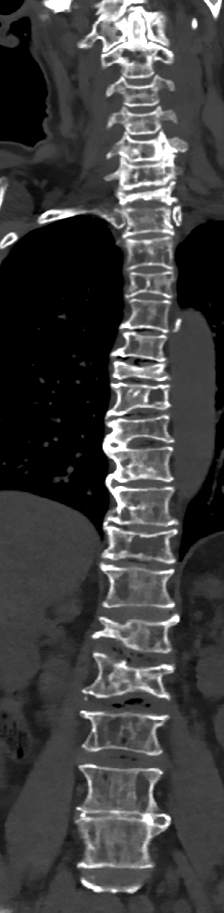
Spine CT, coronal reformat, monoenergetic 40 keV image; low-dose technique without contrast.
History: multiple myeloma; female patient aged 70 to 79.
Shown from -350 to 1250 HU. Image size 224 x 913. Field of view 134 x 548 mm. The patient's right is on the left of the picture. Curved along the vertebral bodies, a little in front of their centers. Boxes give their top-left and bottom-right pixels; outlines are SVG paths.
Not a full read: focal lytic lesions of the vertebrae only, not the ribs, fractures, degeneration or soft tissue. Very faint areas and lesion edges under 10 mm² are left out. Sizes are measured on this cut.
Vertebrae in view: C1 to L5.
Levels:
C1: x1=77 y1=7 x2=169 y2=51
C2: x1=101 y1=9 x2=172 y2=77
C3: x1=106 y1=75 x2=173 y2=106
C4: x1=108 y1=107 x2=174 y2=134
C5: x1=108 y1=132 x2=187 y2=161
C6: x1=105 y1=153 x2=174 y2=187
C7: x1=116 y1=178 x2=176 y2=204
T1: x1=124 y1=207 x2=173 y2=236
T2: x1=126 y1=237 x2=173 y2=268
T3: x1=128 y1=272 x2=173 y2=296
T4: x1=123 y1=299 x2=170 y2=332
T5: x1=113 y1=332 x2=165 y2=360
T6: x1=114 y1=362 x2=168 y2=380
T7: x1=108 y1=384 x2=169 y2=415
T8: x1=103 y1=416 x2=173 y2=448
T9: x1=105 y1=447 x2=172 y2=482
T10: x1=107 y1=486 x2=174 y2=524
T11: x1=103 y1=527 x2=175 y2=561
T12: x1=101 y1=565 x2=173 y2=606
L1: x1=93 y1=616 x2=178 y2=652
L2: x1=82 y1=653 x2=173 y2=697
L3: x1=81 y1=712 x2=167 y2=754
L4: x1=77 y1=765 x2=167 y2=818
L5: x1=77 y1=817 x2=169 y2=867
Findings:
- 16 x 8 mm lytic lesion, at x1=122 y1=49 x2=146 y2=64.
- 6 x 4 mm lytic lesion, at x1=146 y1=123 x2=154 y2=129.
- 9 x 7 mm lytic lesion, at x1=141 y1=145 x2=153 y2=156.
- 12 x 8 mm lytic lesion, in 2 parts (size of the first), x1=137 y1=168 x2=156 y2=180 and x1=128 y1=170 x2=135 y2=183.
- 11 x 8 mm lytic lesion, in 2 parts (size of the first), x1=133 y1=248 x2=149 y2=262 and x1=155 y1=247 x2=169 y2=263.
- 9 x 6 mm lytic lesion, at x1=135 y1=276 x2=145 y2=288.
- 14 x 7 mm lytic lesion, in 2 parts (size of the first), x1=150 y1=305 x2=164 y2=325 and x1=139 y1=306 x2=147 y2=322.
- 11 x 8 mm lytic lesion, at x1=125 y1=337 x2=139 y2=352.
- 11 x 8 mm lytic lesion, at x1=148 y1=389 x2=164 y2=403.
- 14 x 10 mm lytic lesion, in 2 parts (size of the first), x1=145 y1=420 x2=164 y2=436 and x1=137 y1=423 x2=141 y2=433.
- 7 x 5 mm lytic lesion, at x1=121 y1=458 x2=130 y2=468.
- 8 x 6 mm lytic lesion, in 3 parts (size of the first), x1=120 y1=508 x2=130 y2=520, x1=129 y1=493 x2=139 y2=505 and x1=152 y1=507 x2=159 y2=517.
- 31 x 13 mm lytic lesion, outline M159 535L164 536V549L159 555L153 556L141 552L131 553L127 549H121L119 552L115 551L119 541L115 539L116 537L125 539L123 541L124 542H130L135 536L152 538Z.
- 17 x 9 mm lytic lesion, at x1=115 y1=573 x2=130 y2=600.
- 6 x 4 mm lytic lesion, at x1=121 y1=631 x2=130 y2=637.
- 14 x 8 mm lytic lesion, at x1=149 y1=626 x2=162 y2=646.
- 17 x 8 mm lytic lesion, at x1=101 y1=665 x2=113 y2=693.
- 8 x 5 mm lytic lesion, in 2 parts (size of the first), x1=149 y1=680 x2=160 y2=688 and x1=119 y1=683 x2=126 y2=689.
- 21 x 15 mm lytic lesion, in 5 parts (size of the first), x1=97 y1=717 x2=123 y2=745, x1=134 y1=726 x2=149 y2=742, x1=119 y1=730 x2=130 y2=745, x1=128 y1=717 x2=138 y2=725 and x1=89 y1=735 x2=94 y2=744.
- 24 x 9 mm lytic lesion, in 2 parts (size of the first), x1=135 y1=772 x2=149 y2=811 and x1=103 y1=771 x2=108 y2=779.
- 9 x 4 mm lytic lesion, at x1=88 y1=826 x2=95 y2=840.
- 7 x 5 mm lytic lesion, at x1=98 y1=849 x2=106 y2=859.